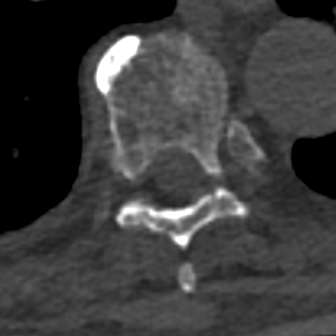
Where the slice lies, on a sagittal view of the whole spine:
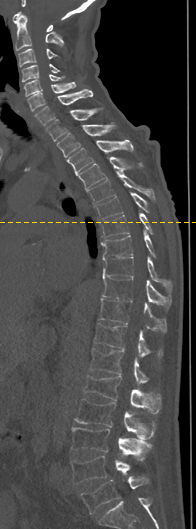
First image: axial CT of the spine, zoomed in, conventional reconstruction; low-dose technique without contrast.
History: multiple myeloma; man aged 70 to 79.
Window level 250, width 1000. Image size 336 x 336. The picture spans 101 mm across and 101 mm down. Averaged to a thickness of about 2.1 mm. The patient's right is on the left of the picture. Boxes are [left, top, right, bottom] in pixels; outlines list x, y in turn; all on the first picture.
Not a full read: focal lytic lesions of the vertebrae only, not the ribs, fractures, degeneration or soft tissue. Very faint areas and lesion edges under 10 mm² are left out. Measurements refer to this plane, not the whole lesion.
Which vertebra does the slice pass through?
Levels in the slice: T6 and T7.
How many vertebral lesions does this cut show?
Two focal osteolytic lesions.
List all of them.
- 8 by 6 mm focal osteolytic lesion, outline [120, 120, 129, 120, 135, 124, 139, 133, 134, 142, 121, 138, 117, 131, 117, 122].
- 8 by 4 mm focal osteolytic lesion, at [133, 62, 155, 82].